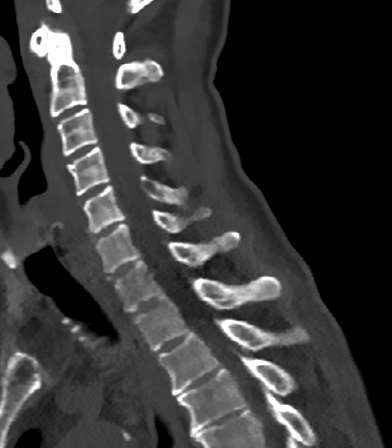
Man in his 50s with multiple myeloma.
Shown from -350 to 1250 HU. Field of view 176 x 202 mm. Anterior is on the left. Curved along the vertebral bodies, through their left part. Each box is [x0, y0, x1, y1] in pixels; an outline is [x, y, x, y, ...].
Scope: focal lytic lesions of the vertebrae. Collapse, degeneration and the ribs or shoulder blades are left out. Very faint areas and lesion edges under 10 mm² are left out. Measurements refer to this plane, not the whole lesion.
Sagittal reconstruction of a spine CT, virtual monoenergetic reconstruction at 40 keV; non-contrast, dual-layer spectral CT.
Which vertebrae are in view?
Vertebrae in view: C1 to T4.
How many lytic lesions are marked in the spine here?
One osteolytic lesion.
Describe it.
9 by 4 mm osteolytic lesion, at [58, 66, 67, 86].